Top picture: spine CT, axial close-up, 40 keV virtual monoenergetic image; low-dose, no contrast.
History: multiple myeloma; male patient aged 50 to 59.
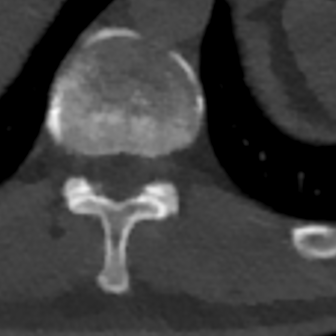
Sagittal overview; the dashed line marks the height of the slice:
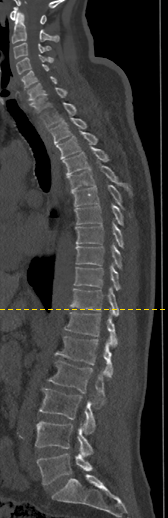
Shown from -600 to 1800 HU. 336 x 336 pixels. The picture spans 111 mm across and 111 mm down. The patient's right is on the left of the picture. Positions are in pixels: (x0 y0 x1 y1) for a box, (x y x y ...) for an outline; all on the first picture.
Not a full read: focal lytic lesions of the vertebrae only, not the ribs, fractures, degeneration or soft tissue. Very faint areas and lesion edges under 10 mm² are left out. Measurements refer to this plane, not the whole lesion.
The slice cuts parts of T11 and T12.
T11 lies at (46 60 192 292).
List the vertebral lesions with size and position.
No lytic lesion is recorded on this cut.